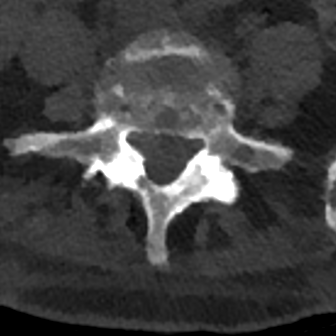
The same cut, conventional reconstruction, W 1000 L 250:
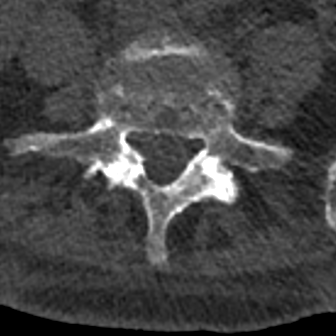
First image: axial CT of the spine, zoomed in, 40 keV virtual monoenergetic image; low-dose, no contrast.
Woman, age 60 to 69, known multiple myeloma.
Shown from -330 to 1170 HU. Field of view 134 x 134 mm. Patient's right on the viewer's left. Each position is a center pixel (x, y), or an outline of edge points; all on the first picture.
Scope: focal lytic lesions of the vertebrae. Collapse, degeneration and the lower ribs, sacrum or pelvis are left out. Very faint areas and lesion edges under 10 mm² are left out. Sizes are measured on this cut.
Lumbar spine.
Findings:
- 10 by 8 mm lytic lesion, at center (166, 117).